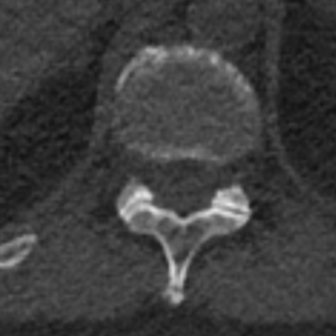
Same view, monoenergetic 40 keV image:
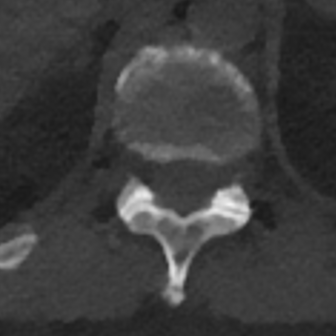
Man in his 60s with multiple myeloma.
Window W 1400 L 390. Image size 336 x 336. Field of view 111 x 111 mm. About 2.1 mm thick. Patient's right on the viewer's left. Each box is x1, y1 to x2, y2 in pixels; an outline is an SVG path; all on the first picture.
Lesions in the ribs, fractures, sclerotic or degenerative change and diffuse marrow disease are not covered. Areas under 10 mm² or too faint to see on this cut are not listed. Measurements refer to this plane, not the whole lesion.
Top picture: axial CT of the spine, zoomed in, conventional image; low-dose, no contrast.
Region: thoracic spine.
The slice cuts parts of T11 and T12.
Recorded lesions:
No lytic lesion was outlined on this cut.